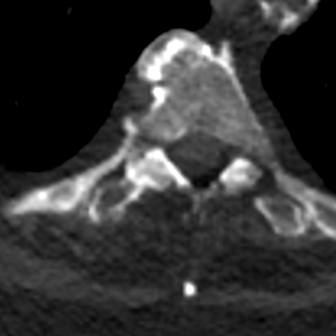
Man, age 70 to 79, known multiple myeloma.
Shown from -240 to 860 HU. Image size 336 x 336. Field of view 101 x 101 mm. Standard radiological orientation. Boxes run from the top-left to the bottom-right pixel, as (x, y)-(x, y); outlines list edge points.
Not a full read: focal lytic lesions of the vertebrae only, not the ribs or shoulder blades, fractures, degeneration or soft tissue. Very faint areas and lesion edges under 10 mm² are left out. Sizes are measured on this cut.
Transverse CT image centered on the spine, conventional reconstruction; non-contrast, dual-layer spectral CT.
Region: thoracic spine.
The slice cuts parts of T3 and T4.
Findings:
No lytic lesion was outlined on this cut.